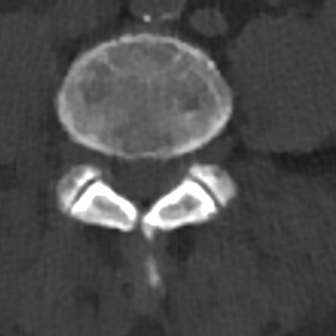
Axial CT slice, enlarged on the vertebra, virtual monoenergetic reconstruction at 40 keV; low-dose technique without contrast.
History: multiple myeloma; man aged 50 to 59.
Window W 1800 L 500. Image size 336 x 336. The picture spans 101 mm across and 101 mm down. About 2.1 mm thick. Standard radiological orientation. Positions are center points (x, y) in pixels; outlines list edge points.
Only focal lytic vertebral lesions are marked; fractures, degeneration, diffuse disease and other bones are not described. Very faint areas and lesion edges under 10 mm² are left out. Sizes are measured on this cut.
The slice lies in the lumbar spine.
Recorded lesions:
No lytic lesion is recorded on this cut.